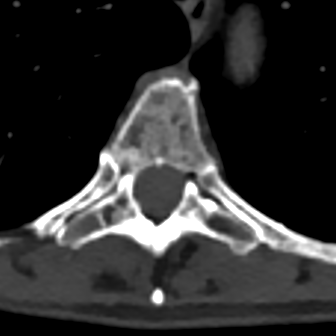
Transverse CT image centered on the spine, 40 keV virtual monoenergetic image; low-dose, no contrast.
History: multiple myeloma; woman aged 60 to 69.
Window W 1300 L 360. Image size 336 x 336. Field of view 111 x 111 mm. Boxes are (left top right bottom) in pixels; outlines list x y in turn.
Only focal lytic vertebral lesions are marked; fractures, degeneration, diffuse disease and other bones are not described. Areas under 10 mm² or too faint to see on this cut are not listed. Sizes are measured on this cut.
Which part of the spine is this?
Thoracic spine.
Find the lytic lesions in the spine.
1.3 x 0.6 cm focal lytic lesion, in 2 parts (size of the first), outline (137 116 144 116 151 120 143 124 143 132 137 136 140 146 138 148 130 145 123 148 121 143 133 119) and (151 92 165 103).